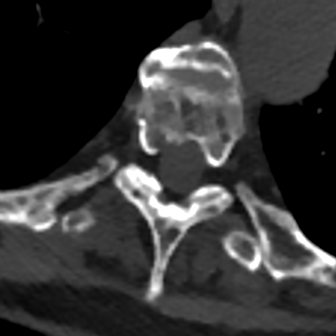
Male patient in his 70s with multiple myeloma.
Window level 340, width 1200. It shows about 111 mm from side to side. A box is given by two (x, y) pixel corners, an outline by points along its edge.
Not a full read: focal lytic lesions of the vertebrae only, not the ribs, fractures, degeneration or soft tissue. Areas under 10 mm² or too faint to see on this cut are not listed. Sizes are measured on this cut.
Axial CT slice, enlarged on the vertebra, monoenergetic 40 keV image; unenhanced low-dose dual-energy scan.
Thoracic spine.
The slice cuts parts of T4, T5 and T6.
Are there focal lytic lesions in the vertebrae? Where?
5 by 4 mm focal lytic lesion, at (199, 48)-(212, 59). Focal lytic lesion, 6 by 5 mm, in 3 parts (size of the first), (151, 134)-(165, 148), (181, 99)-(196, 115) and (216, 113)-(224, 127).
Summary: two focal lytic lesions.